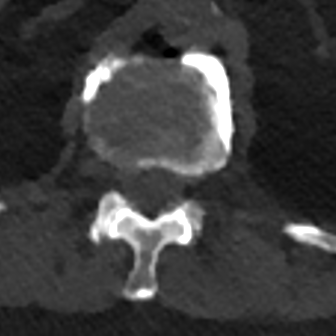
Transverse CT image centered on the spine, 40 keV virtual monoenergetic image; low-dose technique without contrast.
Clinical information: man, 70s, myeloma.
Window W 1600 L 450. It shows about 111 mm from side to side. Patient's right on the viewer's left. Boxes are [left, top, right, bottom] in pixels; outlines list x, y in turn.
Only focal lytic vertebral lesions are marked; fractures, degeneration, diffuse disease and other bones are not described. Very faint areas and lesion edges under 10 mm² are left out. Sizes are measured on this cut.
Region: thoracic and lumbar spine.
Spine lesions on this image:
No focal lytic lesion is marked on this image.